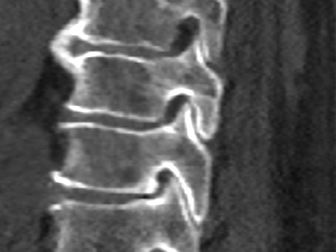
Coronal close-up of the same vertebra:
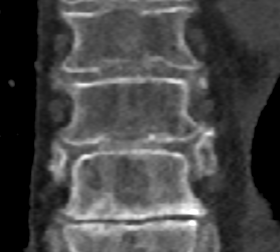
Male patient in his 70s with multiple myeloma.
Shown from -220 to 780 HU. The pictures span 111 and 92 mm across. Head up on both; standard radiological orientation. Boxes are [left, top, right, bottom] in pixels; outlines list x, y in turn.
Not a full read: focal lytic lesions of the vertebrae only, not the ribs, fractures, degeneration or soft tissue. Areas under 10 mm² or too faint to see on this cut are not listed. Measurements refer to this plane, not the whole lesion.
Spine CT, one level in sagittal and coronal reformats, conventional reconstruction; non-contrast, dual-layer spectral CT.
Thoracic spine.
The pictures are centered on T9. Neighbors in view: T8, T10 and T11.
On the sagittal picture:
Osteolytic lesion, 7 x 5 mm, at [129, 92, 145, 111]. Osteolytic lesion, 6 x 5 mm, at [167, 221, 184, 237].
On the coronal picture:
Osteolytic lesion, 13 x 8 mm, outline [150, 18, 155, 18, 159, 22, 168, 37, 166, 43, 174, 49, 167, 49, 158, 55, 146, 47, 148, 42, 146, 24]. 5 x 3 mm osteolytic lesion, at [90, 174, 98, 188].